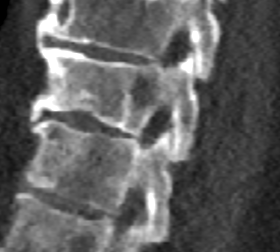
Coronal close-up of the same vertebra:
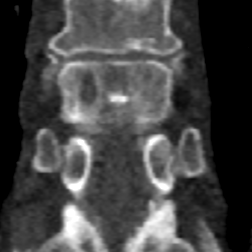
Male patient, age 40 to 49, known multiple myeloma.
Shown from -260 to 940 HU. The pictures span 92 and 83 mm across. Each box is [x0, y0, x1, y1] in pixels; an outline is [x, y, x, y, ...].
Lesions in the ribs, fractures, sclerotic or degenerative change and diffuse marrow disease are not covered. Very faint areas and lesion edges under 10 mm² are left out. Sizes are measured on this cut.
Sagittal and coronal CT close-ups of one vertebra, conventional reconstruction; non-contrast, dual-layer spectral CT.
Thoracic spine.
Centered on T10. Neighbors in view: T9, T11 and T12.
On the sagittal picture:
[{"label": "lytic lesion", "size": "9 x 6 mm", "location": "[131, 78, 150, 105]"},
{"label": "lytic lesion", "size": "partly visible", "location": "[72, 235, 91, 251]"}]
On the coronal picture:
[{"label": "lytic lesion", "size": "10 x 5 mm", "location": "[81, 74, 95, 102]"}]
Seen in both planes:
Sagittal [131, 78, 150, 105] matches coronal [81, 74, 95, 102]; AP 6 mm, transverse 5 mm, craniocaudal 9 mm.